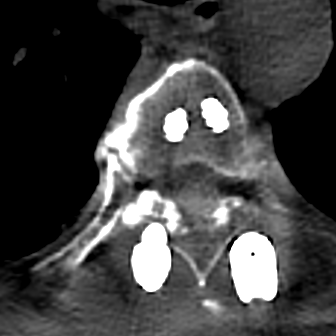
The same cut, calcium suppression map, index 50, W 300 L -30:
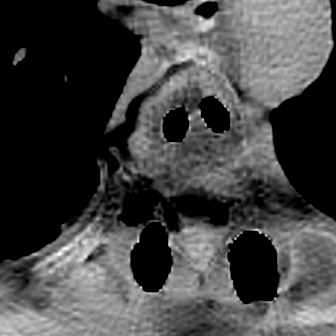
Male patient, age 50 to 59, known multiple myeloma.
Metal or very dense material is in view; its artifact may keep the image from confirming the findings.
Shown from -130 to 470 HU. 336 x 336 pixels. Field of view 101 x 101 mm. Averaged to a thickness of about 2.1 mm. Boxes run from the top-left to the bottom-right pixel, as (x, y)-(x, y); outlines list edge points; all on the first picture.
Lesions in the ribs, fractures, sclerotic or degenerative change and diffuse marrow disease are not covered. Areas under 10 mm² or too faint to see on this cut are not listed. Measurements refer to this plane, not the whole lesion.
Top picture: axial CT slice, enlarged on the vertebra, conventional image; non-contrast, dual-layer spectral CT.
Thoracic spine.
Level: T5.
Lesions:
No lytic lesion is recorded on this cut.